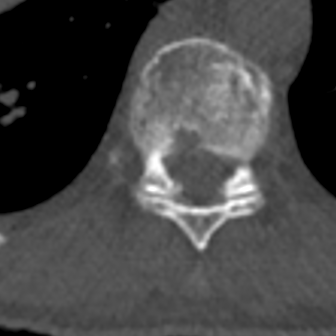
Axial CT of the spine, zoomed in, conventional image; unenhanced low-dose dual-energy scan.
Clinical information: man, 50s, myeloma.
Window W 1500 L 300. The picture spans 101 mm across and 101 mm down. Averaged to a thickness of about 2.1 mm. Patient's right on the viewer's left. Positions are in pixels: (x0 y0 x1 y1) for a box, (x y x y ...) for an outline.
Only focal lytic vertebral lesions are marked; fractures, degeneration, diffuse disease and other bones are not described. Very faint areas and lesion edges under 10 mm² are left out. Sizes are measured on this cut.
The slice lies in the thoracic spine.
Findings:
Focal lytic lesion, 12 x 9 mm, at (155 48 185 83).
In all, one focal lytic lesion on this image.